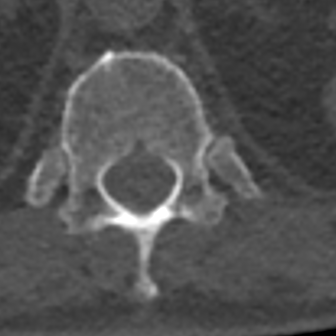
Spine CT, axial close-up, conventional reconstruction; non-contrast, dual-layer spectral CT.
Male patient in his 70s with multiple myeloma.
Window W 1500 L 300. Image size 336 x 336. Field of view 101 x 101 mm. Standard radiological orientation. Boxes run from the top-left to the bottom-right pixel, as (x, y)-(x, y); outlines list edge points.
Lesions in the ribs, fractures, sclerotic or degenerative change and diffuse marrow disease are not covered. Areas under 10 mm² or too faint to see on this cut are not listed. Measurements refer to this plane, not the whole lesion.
Region: thoracic spine.
Level: T12.
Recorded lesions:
No lytic lesion was outlined on this cut.